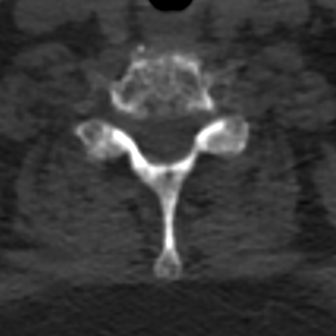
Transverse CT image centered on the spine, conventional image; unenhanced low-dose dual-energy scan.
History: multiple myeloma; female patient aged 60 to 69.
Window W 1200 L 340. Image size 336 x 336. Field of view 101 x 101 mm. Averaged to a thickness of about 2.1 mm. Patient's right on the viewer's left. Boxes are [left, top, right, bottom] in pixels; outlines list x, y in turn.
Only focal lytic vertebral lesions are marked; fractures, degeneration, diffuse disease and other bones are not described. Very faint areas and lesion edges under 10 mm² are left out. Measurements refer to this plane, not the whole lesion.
Region: cervical spine.
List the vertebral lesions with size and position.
| Finding | Size | Location |
|---|---|---|
| osteolytic lesion | 6 x 4 mm | [122, 82, 137, 99] |
| osteolytic lesion | 6 x 4 mm | [179, 72, 196, 87] |